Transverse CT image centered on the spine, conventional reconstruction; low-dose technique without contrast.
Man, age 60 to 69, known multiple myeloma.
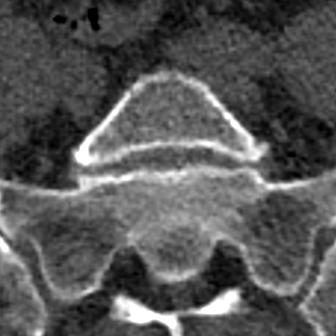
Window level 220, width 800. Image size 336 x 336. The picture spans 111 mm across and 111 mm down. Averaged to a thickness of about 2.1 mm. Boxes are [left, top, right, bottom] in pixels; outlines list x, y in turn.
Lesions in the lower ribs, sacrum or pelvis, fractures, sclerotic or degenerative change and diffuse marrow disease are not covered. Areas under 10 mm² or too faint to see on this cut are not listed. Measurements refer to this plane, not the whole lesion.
The slice lies in the lumbar spine.
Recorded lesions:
No lytic lesion was outlined on this cut.